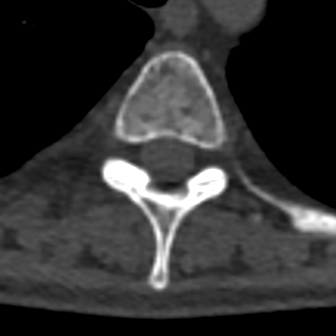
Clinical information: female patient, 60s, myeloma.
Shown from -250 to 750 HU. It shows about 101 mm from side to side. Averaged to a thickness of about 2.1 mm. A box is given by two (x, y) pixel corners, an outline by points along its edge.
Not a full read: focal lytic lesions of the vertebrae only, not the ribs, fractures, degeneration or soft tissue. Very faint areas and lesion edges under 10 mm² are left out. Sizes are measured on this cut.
Spine CT, axial close-up, conventional reconstruction; non-contrast, dual-layer spectral CT.
The slice lies in the thoracic spine.
Vertebra: (104, 51)-(224, 290).
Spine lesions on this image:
No lytic lesion was outlined on this cut.